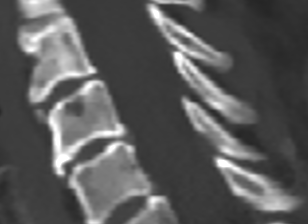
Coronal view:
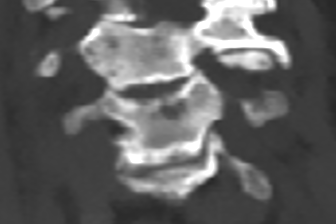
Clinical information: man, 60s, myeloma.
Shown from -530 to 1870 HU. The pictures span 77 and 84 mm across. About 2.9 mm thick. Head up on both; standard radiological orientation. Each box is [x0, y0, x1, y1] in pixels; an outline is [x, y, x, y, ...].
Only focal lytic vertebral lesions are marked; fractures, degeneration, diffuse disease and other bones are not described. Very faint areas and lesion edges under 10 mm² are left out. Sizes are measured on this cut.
Spine CT, one level in sagittal and coronal reformats, virtual monoenergetic reconstruction at 40 keV; low-dose technique without contrast.
The pictures show the cervical spine.
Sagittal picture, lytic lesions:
[{"label": "focal osteolytic lesion", "size": "5 x 3 mm", "location": "[65, 102, 83, 115]"}]
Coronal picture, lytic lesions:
[{"label": "focal osteolytic lesion", "size": "7 x 4 mm", "location": "[159, 98, 185, 119]"}]
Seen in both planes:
Sagittal [65, 102, 83, 115] matches coronal [159, 98, 185, 119]; AP 5 mm, transverse 7 mm, craniocaudal 5 mm.